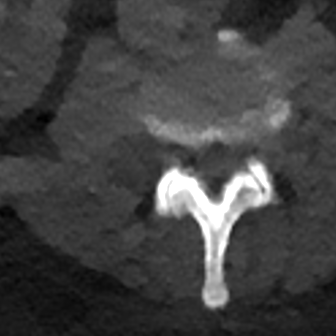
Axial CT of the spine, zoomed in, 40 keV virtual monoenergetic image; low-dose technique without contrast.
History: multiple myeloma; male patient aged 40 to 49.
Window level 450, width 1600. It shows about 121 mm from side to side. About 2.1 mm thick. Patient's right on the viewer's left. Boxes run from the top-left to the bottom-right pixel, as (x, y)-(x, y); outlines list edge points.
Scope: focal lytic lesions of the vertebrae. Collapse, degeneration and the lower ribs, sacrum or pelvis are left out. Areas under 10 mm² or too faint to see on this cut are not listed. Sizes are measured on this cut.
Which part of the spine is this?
The slice lies in the lumbar spine.
Levels in the slice: L3 and L4.
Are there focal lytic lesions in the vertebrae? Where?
No focal lytic lesion is marked on this image.